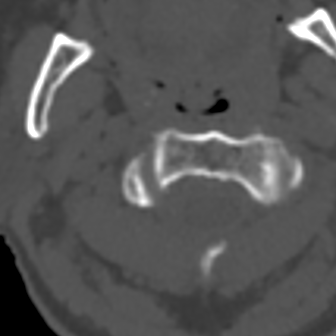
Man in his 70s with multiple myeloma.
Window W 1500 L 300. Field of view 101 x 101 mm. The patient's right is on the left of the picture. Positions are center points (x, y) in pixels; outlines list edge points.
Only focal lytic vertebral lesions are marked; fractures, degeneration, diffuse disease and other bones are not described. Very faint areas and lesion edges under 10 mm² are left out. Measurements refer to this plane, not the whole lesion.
Spine CT, axial close-up, conventional reconstruction; non-contrast, dual-layer spectral CT.
The slice cuts parts of C1 and C2.
Spine lesions on this image:
[{"label": "focal lytic lesion", "size": "10 mm", "location": "outline (207, 142) (212, 144) (215, 153) (221, 150) (228, 151) (222, 167) (210, 168) (195, 154) (195, 148)", "density": "about 40 HU inside"}]